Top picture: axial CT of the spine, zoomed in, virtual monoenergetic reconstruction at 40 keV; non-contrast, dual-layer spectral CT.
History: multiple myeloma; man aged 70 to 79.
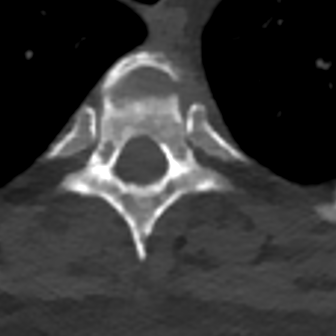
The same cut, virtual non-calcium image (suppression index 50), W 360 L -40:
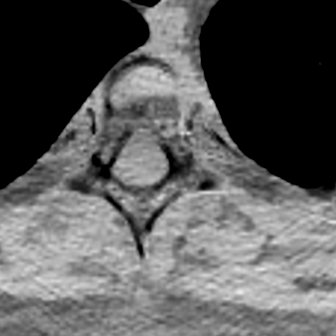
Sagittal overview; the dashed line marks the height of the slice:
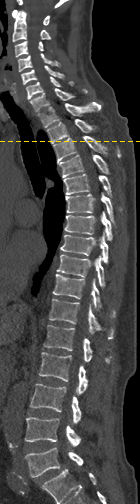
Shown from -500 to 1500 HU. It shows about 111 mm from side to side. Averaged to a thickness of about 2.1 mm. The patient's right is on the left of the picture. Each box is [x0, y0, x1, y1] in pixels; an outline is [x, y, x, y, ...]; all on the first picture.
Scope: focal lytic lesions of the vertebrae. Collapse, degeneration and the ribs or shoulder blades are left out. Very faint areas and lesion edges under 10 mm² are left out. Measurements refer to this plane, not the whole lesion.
Levels in the slice: T2 and T3.
Recorded lesions:
No lytic lesion is recorded on this cut.